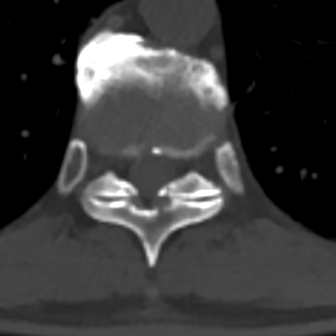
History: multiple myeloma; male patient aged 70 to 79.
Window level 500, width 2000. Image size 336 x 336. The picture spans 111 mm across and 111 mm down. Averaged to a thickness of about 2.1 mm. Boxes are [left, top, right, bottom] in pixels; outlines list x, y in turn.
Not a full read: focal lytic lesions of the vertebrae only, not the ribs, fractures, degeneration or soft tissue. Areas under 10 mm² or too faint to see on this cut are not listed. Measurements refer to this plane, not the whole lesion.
Axial CT slice, enlarged on the vertebra, virtual monoenergetic reconstruction at 40 keV; non-contrast, dual-layer spectral CT.
Region: thoracic spine.
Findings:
No lytic lesion was outlined on this cut.